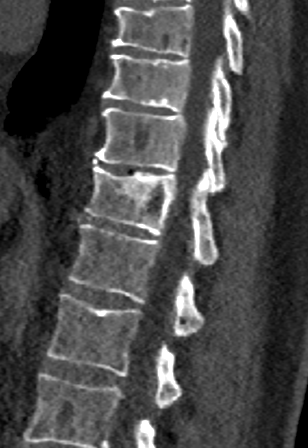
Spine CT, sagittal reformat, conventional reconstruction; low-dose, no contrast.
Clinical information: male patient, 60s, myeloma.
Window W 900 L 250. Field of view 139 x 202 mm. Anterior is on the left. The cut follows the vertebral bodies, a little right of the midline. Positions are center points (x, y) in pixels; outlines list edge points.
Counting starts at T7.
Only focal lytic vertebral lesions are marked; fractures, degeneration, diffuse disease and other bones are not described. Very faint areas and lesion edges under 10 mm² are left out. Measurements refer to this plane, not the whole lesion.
Vertebrae in view: T7 to L2.
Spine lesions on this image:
Osteolytic lesion, 6 x 3 mm, at center (165, 40).
Osteolytic lesion, 13 x 8 mm, at center (129, 74); attenuation near 90 HU.
Osteolytic lesion, 12 x 6 mm, at center (141, 138); attenuation near 30 HU.
Osteolytic lesion, 14 x 8 mm, outline (156, 187) (161, 189) (161, 199) (157, 205) (157, 212) (159, 215) (154, 217) (149, 213) (143, 212) (149, 207) (151, 199) (150, 192); attenuation near 60 HU.
Osteolytic lesion, 4 x 3 mm, at center (99, 247).
Osteolytic lesion, 9 x 6 mm, at center (65, 411).